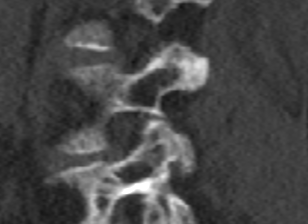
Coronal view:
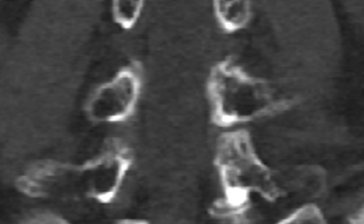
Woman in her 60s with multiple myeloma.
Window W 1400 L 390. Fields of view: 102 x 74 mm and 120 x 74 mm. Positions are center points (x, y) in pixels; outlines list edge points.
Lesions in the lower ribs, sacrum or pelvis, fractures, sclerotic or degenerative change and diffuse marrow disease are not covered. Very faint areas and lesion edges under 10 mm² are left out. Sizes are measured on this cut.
Two enlarged CT reformats of a vertebra, sagittal then coronal, conventional reconstruction; low-dose, no contrast.
The pictures show the lumbar spine.
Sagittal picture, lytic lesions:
10 x 7 mm lytic lesion, at center (143, 91); attenuation near -100 HU.
10 x 4 mm lytic lesion, at center (134, 173).
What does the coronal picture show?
- 8 x 8 mm lytic lesion, at center (244, 100); attenuation near -90 HU.
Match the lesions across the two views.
Sagittal center (143, 91) matches coronal center (244, 100); AP 7 mm, transverse 8 mm, craniocaudal 9 mm.